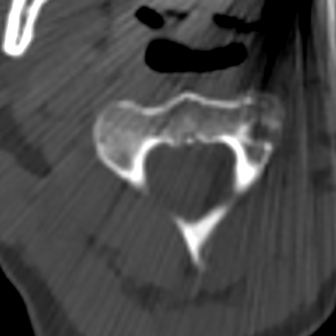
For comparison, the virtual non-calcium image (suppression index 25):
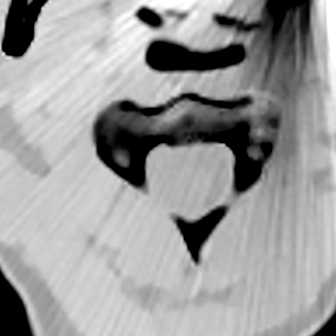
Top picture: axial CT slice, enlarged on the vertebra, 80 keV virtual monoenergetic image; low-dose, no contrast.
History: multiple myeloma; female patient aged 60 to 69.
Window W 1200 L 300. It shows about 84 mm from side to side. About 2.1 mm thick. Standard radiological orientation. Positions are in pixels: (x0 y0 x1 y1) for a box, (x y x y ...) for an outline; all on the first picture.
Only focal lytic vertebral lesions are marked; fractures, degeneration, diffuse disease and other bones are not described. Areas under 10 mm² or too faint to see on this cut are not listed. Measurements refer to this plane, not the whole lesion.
Level: C2.
C2 lies at (93 94 281 264).
Lesions:
No lytic lesion is recorded on this cut.